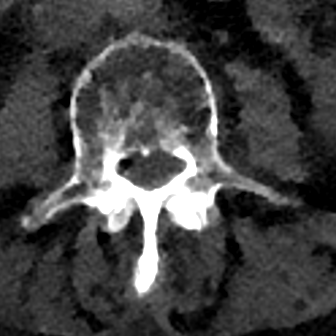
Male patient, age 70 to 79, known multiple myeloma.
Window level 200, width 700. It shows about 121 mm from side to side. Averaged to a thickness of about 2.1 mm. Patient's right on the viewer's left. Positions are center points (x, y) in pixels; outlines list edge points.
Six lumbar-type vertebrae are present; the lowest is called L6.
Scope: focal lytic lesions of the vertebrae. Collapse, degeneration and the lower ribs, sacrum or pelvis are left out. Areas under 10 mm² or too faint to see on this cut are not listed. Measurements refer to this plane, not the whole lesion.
Spine CT, axial close-up, virtual monoenergetic reconstruction at 40 keV; low-dose technique without contrast.
The slice lies in the lumbar spine.
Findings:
49 mm osteolytic lesion, in 2 parts (size of the first), outline (131, 45) (166, 48) (174, 64) (165, 70) (169, 75) (185, 75) (185, 68) (191, 67) (192, 76) (202, 79) (195, 91) (194, 108) (207, 108) (210, 117) (198, 142) (187, 138) (191, 129) (182, 122) (179, 98) (164, 90) (162, 81) (149, 71) (140, 76) (142, 87) (136, 101) (128, 100) (129, 86) (124, 79) (116, 81) (115, 92) (104, 83) (97, 89) (102, 113) (94, 119) (96, 133) (91, 141) (84, 141) (76, 125) (76, 97) (89, 87) (93, 70) (103, 67) (120, 48) and outline (147, 116) (153, 119) (156, 135) (149, 142) (143, 143) (137, 139) (126, 147) (127, 131) (129, 129) (137, 131).
Summary: one osteolytic lesion.